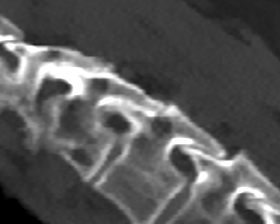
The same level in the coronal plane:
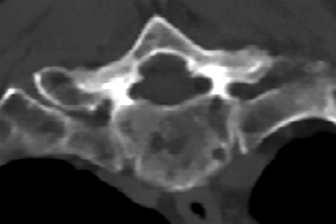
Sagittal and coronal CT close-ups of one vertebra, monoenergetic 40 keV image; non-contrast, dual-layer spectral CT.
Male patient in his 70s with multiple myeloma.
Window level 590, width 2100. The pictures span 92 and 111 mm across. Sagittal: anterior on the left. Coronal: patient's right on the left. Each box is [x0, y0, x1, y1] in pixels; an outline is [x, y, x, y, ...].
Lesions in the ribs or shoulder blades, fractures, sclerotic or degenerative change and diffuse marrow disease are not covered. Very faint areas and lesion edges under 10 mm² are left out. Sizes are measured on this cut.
The pictures show the cervical and thoracic spine.
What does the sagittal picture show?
- Lytic lesion, 16 mm, seen as 2 separate areas, of which the first was measured, outline [74, 99, 79, 100, 79, 107, 76, 111, 79, 125, 94, 140, 92, 143, 88, 143, 84, 138, 78, 139, 69, 134, 60, 133, 60, 115] and [71, 148, 91, 165].
- Lytic lesion, 6 mm, at [135, 137, 150, 155].
- Lytic lesion, 5 mm, at [157, 121, 168, 132].
- Lytic lesion, partly visible, at [175, 219, 209, 223].
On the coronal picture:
Lytic lesion, 12 mm, at [149, 132, 185, 154].
Lytic lesion, 14 mm, seen as 2 separate areas, of which the first was measured, [206, 97, 226, 138] and [212, 147, 223, 160].